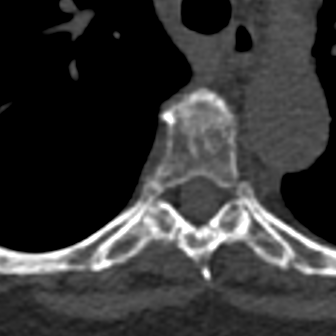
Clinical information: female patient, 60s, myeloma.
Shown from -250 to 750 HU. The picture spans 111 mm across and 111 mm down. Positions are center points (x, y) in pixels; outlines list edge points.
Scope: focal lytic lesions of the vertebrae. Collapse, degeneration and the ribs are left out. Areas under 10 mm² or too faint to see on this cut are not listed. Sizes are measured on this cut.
Transverse CT image centered on the spine, conventional image; low-dose technique without contrast.
Thoracic spine.
Levels in the slice: T5 and T6.
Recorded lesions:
0.7 x 0.4 cm focal osteolytic lesion, at center (181, 144).